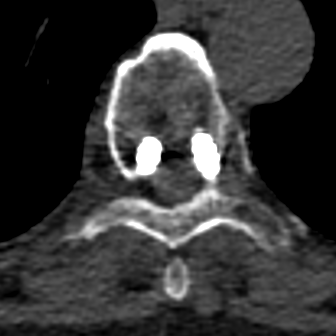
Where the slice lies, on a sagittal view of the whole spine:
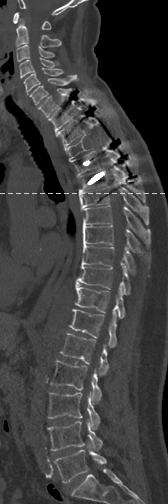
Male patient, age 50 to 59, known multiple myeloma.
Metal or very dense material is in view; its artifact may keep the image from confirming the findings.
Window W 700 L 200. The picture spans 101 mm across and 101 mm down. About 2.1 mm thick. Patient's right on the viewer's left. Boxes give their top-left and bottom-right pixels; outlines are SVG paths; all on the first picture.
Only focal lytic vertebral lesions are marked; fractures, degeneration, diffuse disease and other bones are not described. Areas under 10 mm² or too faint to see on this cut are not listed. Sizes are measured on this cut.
First image: transverse CT image centered on the spine, standard (polyenergetic) image; non-contrast, dual-layer spectral CT.
Levels in the slice: T5 and T6.
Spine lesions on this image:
No lytic lesion was outlined on this cut.